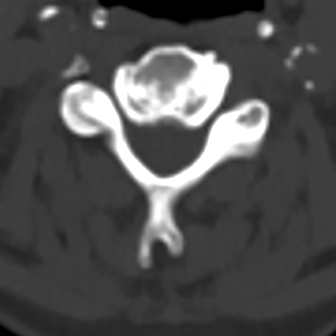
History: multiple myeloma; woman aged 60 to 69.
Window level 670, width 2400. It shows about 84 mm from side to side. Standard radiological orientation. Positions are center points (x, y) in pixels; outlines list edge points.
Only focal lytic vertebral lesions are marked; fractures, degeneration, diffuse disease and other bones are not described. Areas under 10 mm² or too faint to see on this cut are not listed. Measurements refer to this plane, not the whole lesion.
Axial CT of the spine, zoomed in, 40 keV virtual monoenergetic image; low-dose technique without contrast.
The slice lies in the cervical spine.
The slice cuts parts of C4 and C5.
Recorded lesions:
No lytic lesion was outlined on this cut.